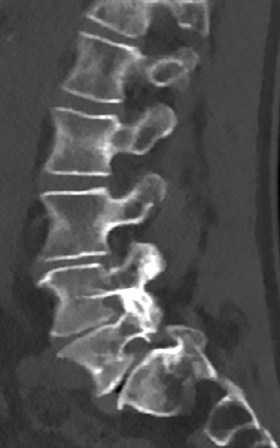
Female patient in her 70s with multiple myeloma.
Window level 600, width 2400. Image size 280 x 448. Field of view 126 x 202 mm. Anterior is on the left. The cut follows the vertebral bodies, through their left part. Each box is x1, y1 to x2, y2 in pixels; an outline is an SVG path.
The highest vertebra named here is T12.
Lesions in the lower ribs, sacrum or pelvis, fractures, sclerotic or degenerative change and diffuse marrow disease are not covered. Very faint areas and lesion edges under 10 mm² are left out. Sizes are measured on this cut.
Sagittal reconstruction of a spine CT, monoenergetic 40 keV image; low-dose, no contrast.
Vertebrae in view: T12 to L5.
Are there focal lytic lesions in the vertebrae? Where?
| Label | Size on this cut | Position |
|---|---|---|
| focal lytic lesion | 11 x 5 mm | x1=103 y1=54 x2=114 y2=76 |
| focal lytic lesion | 5 x 3 mm | x1=110 y1=342 x2=116 y2=352 |